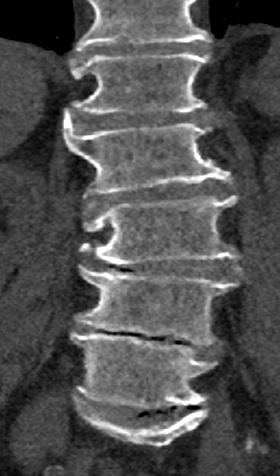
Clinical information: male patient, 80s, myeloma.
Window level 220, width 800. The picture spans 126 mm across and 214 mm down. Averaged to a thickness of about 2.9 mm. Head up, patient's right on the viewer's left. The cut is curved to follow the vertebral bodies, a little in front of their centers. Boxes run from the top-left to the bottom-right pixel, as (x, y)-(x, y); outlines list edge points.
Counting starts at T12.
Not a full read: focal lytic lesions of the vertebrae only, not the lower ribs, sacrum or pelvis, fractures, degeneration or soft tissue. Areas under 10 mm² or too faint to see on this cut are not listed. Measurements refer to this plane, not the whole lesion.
Coronal CT reformat of the spine, standard (polyenergetic) image; non-contrast, dual-layer spectral CT.
Vertebrae in view: T12 to L5.
Lesions:
Focal lytic lesion, 7 mm, at (81, 141)-(93, 154).
Summary: one focal lytic lesion.